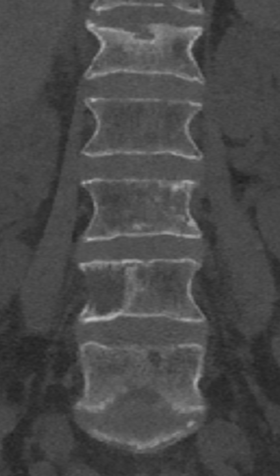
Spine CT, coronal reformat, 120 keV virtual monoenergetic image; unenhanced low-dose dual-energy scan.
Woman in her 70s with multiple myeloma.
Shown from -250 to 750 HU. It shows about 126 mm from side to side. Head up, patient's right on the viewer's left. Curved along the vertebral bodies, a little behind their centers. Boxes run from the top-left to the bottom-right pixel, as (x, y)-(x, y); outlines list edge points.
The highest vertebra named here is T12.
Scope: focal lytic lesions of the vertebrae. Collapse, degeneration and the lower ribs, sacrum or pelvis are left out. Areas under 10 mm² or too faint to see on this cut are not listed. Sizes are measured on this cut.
Vertebrae in view: T12 to L5.
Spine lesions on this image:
Focal lytic lesion, 8 by 6 mm, at (172, 40)-(184, 57). Focal lytic lesion, 23 by 14 mm, at (92, 267)-(124, 313). Focal lytic lesion, 16 by 5 mm, at (94, 360)-(127, 372). 19 by 8 mm focal lytic lesion, at (118, 385)-(160, 403). Focal lytic lesion, 21 by 6 mm, at (150, 360)-(196, 373).
Summary: five focal lytic lesions. The largest measures 23 by 14 mm.